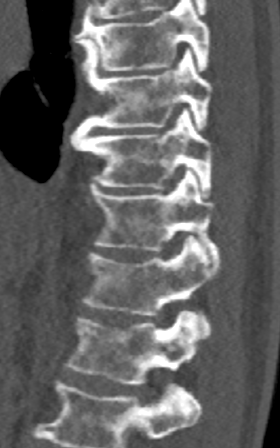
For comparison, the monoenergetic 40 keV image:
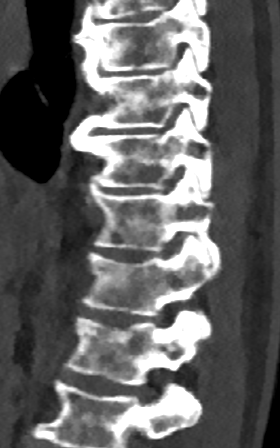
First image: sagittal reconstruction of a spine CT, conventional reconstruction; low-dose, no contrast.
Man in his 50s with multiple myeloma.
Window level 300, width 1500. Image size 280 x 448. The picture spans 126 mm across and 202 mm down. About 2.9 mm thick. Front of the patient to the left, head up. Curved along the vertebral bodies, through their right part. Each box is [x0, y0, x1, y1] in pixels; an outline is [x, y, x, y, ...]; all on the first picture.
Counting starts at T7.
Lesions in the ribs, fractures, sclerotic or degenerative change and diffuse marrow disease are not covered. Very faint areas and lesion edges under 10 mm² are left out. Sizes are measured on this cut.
Vertebrae in view: T7 to L2.
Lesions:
[{"label": "lytic lesion", "size": "partly shown", "location": "[130, 0, 141, 10]"},
{"label": "lytic lesion", "size": "20 by 17 mm", "location": "[118, 27, 155, 65]", "density": "mean about 80 HU"},
{"label": "lytic lesion", "size": "11 by 6 mm", "location": "in 2 parts (size of the first), [143, 107, 165, 122] and [124, 114, 133, 120]", "density": "mean about 80 HU"},
{"label": "lytic lesion", "size": "12 by 8 mm", "location": "in 2 parts (size of the first), [137, 165, 161, 182] and [118, 139, 137, 166]", "density": "mean about 60 HU"},
{"label": "lytic lesion", "size": "21 by 10 mm", "location": "in 2 parts (size of the first), outline [122, 203, 131, 203, 133, 205, 131, 207, 133, 211, 146, 204, 154, 207, 155, 212, 152, 214, 148, 213, 144, 217, 138, 216, 127, 218, 124, 224, 118, 226, 115, 222, 115, 213, 110, 206, 112, 205, 112, 207, 116, 209] and [111, 233, 123, 243]", "density": "mean about 110 HU"},
{"label": "lytic lesion", "size": "19 by 12 mm", "location": "in 3 parts (size of the first), outline [149, 266, 158, 268, 161, 272, 159, 275, 165, 278, 160, 278, 156, 286, 145, 284, 145, 290, 149, 292, 140, 294, 136, 301, 133, 302, 131, 295, 127, 292, 128, 284, 130, 282, 128, 276, 135, 269, 141, 269, 138, 272, 140, 276, 142, 278, 148, 278], [103, 295, 127, 306] and [168, 277, 182, 286]", "density": "mean about 110 HU"},
{"label": "lytic lesion", "size": "7 by 4 mm", "location": "[73, 357, 87, 365]"},
{"label": "lytic lesion", "size": "11 by 7 mm", "location": "in 2 parts (size of the first), [128, 332, 142, 355] and [101, 351, 119, 370]", "density": "mean about 80 HU"},
{"label": "lytic lesion", "size": "partly shown", "location": "outline [70, 394, 76, 394, 81, 399, 106, 402, 110, 405, 113, 403, 121, 405, 119, 412, 110, 418, 105, 418, 104, 415, 100, 416, 100, 426, 112, 435, 112, 439, 105, 447, 80, 442, 78, 437, 82, 432, 85, 432, 88, 436, 92, 435, 90, 428, 96, 421, 91, 411, 84, 411, 80, 418, 75, 418, 79, 408, 70, 406]", "density": "mean about 100 HU"}]